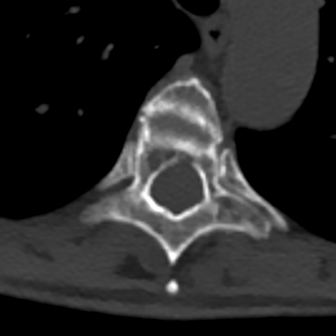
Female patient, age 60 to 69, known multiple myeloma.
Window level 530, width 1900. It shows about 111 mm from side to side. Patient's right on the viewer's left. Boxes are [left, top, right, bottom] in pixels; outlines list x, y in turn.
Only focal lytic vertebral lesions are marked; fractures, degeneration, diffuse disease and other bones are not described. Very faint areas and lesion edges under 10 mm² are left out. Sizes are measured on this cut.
Axial CT slice, enlarged on the vertebra, virtual monoenergetic reconstruction at 40 keV; low-dose, no contrast.
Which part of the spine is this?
Region: thoracic spine.
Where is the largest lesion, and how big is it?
9 x 5 mm focal osteolytic lesion, at [149, 151, 174, 168].